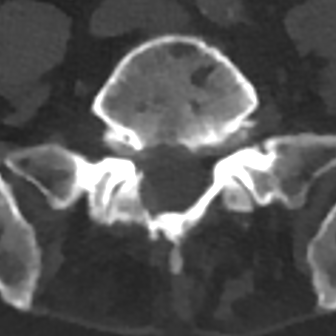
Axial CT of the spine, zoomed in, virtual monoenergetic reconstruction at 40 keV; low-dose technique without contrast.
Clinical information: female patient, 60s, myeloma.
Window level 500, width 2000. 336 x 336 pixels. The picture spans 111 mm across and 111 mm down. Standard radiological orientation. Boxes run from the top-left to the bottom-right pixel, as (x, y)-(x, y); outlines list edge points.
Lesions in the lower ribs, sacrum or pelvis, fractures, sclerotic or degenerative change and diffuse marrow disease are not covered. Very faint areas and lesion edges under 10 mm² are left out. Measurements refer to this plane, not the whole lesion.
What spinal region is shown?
Region: lumbar spine.
The vertebra's cross-section is at (92, 34)-(258, 221).
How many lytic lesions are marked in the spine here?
Two focal osteolytic lesions.
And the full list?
0.9 x 0.5 cm focal osteolytic lesion, at (168, 43)-(196, 58).
0.9 x 0.6 cm focal osteolytic lesion, at (191, 65)-(213, 86).